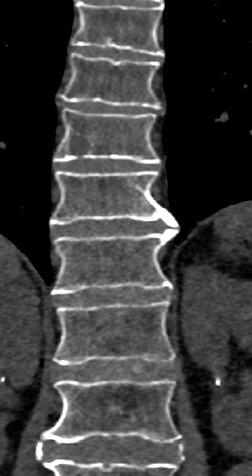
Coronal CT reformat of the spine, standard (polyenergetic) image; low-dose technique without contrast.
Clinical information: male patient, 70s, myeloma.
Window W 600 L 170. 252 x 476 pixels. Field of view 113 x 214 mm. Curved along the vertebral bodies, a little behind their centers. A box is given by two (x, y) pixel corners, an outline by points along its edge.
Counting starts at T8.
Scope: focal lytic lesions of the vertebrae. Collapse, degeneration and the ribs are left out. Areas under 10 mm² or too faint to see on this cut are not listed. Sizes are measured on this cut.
Levels shown: T8 to L3.
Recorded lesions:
Lytic lesion, 10 by 8 mm, at (69, 136)-(89, 154).
Total: one lytic lesion.